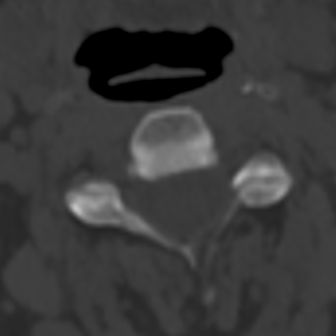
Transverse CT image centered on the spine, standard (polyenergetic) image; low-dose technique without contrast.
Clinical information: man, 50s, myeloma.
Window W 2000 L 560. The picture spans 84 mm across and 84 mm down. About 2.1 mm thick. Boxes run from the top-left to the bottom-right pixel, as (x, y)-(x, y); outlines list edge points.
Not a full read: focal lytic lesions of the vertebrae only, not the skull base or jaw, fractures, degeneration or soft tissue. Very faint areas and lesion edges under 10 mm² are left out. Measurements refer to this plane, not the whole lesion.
Region: cervical spine.
Levels in the slice: C3 and C4.
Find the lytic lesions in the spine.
No lytic lesion is recorded on this cut.